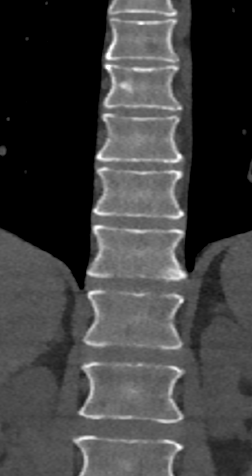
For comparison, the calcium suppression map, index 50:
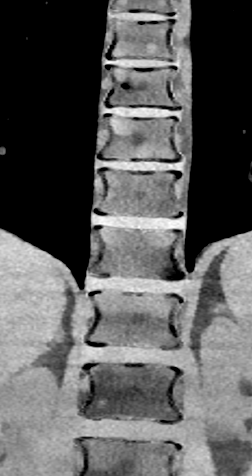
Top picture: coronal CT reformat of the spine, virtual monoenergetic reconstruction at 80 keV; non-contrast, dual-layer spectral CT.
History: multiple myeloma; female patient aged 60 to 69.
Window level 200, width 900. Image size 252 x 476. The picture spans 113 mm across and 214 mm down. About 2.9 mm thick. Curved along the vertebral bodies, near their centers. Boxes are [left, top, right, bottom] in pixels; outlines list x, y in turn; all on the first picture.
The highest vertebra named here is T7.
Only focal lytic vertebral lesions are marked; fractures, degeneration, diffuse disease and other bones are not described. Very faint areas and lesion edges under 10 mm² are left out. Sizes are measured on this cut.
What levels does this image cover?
Vertebrae in view: T7 to L3.
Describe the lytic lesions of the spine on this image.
Focal osteolytic lesion, 5 x 4 mm, at [147, 44, 158, 52].